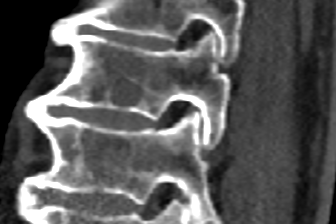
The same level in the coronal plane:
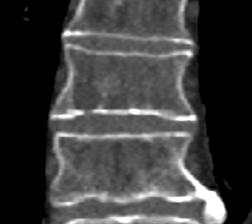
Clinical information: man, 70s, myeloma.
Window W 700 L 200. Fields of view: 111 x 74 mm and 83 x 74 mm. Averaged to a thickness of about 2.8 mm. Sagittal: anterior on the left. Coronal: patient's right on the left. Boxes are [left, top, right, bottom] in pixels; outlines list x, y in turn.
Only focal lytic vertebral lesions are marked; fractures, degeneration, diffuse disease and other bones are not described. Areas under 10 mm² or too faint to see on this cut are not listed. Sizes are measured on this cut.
Sagittal and coronal CT close-ups of one vertebra, conventional image; low-dose technique without contrast.
Thoracic spine.
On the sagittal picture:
Lytic lesion, 11 x 9 mm, at [110, 77, 140, 105].
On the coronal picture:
11 x 9 mm lytic lesion, at [73, 81, 100, 109].
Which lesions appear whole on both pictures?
Sagittal [110, 77, 140, 105] matches coronal [73, 81, 100, 109]; AP 10 mm, transverse 9 mm, craniocaudal 9 mm.